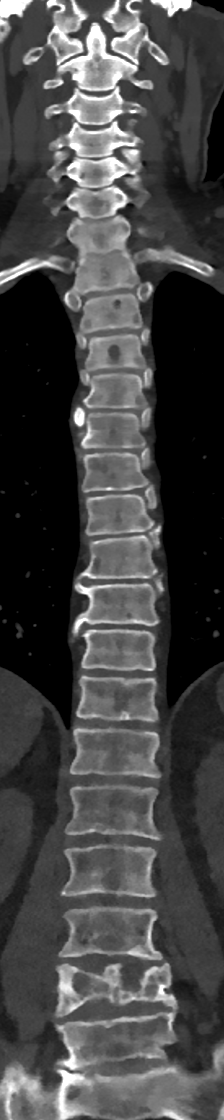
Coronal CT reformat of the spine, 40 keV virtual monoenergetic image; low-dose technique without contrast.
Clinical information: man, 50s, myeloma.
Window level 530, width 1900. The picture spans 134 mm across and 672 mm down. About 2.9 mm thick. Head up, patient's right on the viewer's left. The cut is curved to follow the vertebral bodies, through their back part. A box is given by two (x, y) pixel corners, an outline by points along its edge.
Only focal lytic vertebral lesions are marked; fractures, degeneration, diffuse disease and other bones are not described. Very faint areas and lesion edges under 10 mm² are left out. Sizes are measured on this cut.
The image shows C1 to L5.
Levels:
C1: (23, 23)-(168, 64)
C2: (44, 22)-(152, 91)
C3: (44, 87)-(146, 124)
C4: (49, 120)-(139, 156)
C5: (47, 149)-(141, 187)
C6: (45, 177)-(149, 218)
C7: (67, 215)-(148, 252)
T1: (73, 249)-(138, 292)
T2: (80, 294)-(141, 332)
T3: (85, 335)-(144, 369)
T4: (83, 374)-(146, 408)
T5: (82, 413)-(144, 447)
T6: (83, 453)-(147, 491)
T7: (86, 495)-(153, 534)
T8: (82, 535)-(157, 577)
T9: (74, 584)-(158, 630)
T10: (82, 630)-(155, 670)
T11: (77, 676)-(158, 720)
T12: (70, 729)-(160, 777)
L1: (65, 785)-(160, 839)
L2: (62, 845)-(155, 896)
L3: (59, 907)-(162, 959)
L4: (55, 963)-(176, 1016)
L5: (56, 1012)-(176, 1069)
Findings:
6 by 4 mm lytic lesion, at (114, 300)-(120, 308). 10 by 7 mm lytic lesion, at (108, 345)-(120, 360). 5 by 4 mm lytic lesion, at (115, 515)-(121, 521). 9 by 4 mm lytic lesion, at (93, 558)-(100, 572). Lytic lesion, 9 by 5 mm, in 2 parts (size of the first), (80, 929)-(92, 943) and (77, 925)-(89, 934). 12 by 10 mm lytic lesion, in 2 parts (size of the first), (73, 973)-(90, 991) and (95, 985)-(111, 992). Lytic lesion, 8 by 6 mm, at (145, 984)-(157, 993).
Total: seven lytic lesions. Largest: 12 by 10 mm.